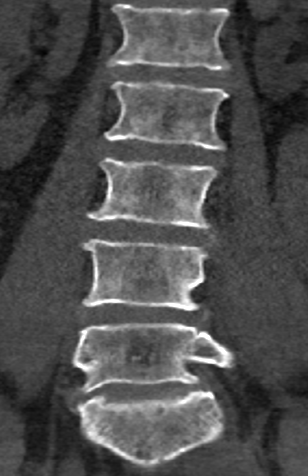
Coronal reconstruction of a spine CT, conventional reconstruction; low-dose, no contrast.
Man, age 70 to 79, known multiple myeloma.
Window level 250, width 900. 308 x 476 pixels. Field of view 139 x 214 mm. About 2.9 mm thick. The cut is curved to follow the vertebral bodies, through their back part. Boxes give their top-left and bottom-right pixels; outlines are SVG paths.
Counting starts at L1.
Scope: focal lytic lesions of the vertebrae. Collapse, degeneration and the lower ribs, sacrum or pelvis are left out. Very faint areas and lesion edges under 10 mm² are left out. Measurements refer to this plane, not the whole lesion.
Vertebrae in view: L1 to L5.
Vertebrae:
L1: x1=108 y1=4 x2=229 y2=69; L2: x1=104 y1=81 x2=227 y2=149; L3: x1=87 y1=158 x2=218 y2=228; L4: x1=82 y1=240 x2=207 y2=310; L5: x1=74 y1=323 x2=231 y2=392
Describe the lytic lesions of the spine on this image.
No lytic lesion is recorded on this cut.